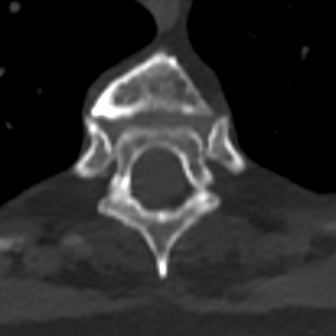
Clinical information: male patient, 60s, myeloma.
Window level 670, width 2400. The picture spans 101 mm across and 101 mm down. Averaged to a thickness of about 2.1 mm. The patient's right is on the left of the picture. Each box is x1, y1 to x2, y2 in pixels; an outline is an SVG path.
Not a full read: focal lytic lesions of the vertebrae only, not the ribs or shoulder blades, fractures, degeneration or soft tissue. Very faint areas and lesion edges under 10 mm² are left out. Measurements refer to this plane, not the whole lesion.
Axial CT of the spine, zoomed in, monoenergetic 40 keV image; low-dose technique without contrast.
Thoracic spine.
Levels in the slice: T3 and T4.
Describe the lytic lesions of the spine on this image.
[{"label": "focal osteolytic lesion", "size": "0.8 x 0.4 cm", "location": "x1=173 y1=79 x2=188 y2=100"}]